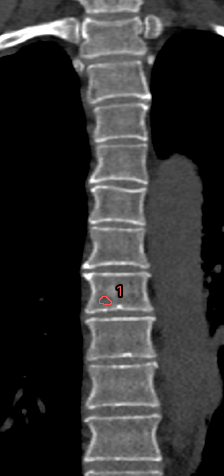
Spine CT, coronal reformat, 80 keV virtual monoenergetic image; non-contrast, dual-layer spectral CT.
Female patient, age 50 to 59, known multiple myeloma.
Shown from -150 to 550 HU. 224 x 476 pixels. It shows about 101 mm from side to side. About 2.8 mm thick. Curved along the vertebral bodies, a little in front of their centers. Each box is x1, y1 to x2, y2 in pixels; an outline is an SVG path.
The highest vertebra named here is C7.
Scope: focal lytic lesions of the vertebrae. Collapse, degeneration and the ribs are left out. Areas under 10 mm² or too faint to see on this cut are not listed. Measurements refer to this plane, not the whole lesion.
The image shows C7 to T11.
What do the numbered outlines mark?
1. 5 by 3 mm focal osteolytic lesion, at x1=100 y1=297 x2=110 y2=303.